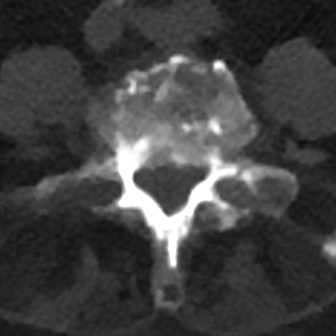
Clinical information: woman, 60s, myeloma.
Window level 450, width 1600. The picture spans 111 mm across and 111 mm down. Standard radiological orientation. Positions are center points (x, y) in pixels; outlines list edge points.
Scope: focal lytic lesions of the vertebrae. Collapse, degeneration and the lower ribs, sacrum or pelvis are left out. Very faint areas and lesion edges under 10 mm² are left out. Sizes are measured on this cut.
Axial CT slice, enlarged on the vertebra, monoenergetic 40 keV image; unenhanced low-dose dual-energy scan.
Lumbar spine.
Levels in the slice: L4 and L5.
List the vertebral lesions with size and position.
| Label | Size on this cut | Position |
|---|---|---|
| focal osteolytic lesion | 5 mm | center (154, 81) |
| focal osteolytic lesion | 6 mm | center (170, 292) |